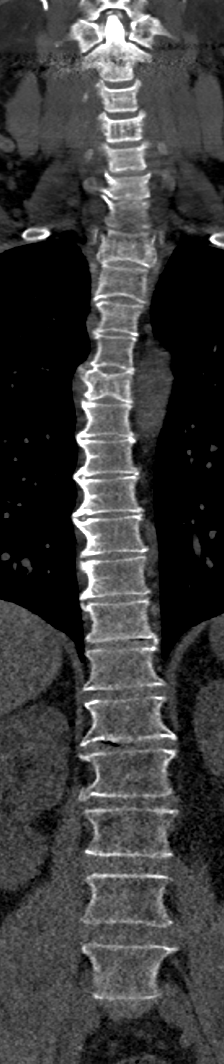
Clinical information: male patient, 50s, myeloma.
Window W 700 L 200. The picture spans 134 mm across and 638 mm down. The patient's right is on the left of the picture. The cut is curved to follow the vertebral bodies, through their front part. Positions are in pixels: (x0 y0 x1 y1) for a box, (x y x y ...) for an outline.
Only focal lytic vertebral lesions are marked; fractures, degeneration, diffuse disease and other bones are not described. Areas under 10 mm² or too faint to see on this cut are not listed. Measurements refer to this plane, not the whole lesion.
Coronal reconstruction of a spine CT, conventional reconstruction; low-dose, no contrast.
Levels shown: C1 to L5.
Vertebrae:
C1: (71 15 165 52); C2: (82 15 149 81); C3: (84 80 140 112); C4: (98 112 144 141); C5: (86 143 165 171); C6: (84 173 173 198); C7: (103 196 149 227); T1: (97 230 156 266); T2: (95 264 146 302); T3: (95 302 143 334); T4: (91 335 135 370); T5: (83 370 131 401); T6: (77 401 133 437); T7: (75 439 136 475); T8: (73 477 141 515); T9: (74 515 147 555); T10: (80 557 148 598); T11: (82 600 157 642); T12: (84 646 164 689); L1: (80 697 175 745); L2: (79 749 175 799); L3: (85 808 177 857); L4: (82 874 171 927); L5: (82 943 175 999)
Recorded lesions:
[{"label": "lytic lesion", "size": "9 x 5 mm", "location": "(111 59 125 67)"},
{"label": "lytic lesion", "size": "8 x 6 mm", "location": "(111 125 120 137)"},
{"label": "lytic lesion", "size": "7 x 5 mm", "location": "(125 128 135 135)"},
{"label": "lytic lesion", "size": "7 x 5 mm", "location": "(94 383 103 394)"},
{"label": "lytic lesion", "size": "5 x 3 mm", "location": "(139 884 146 889)"}]